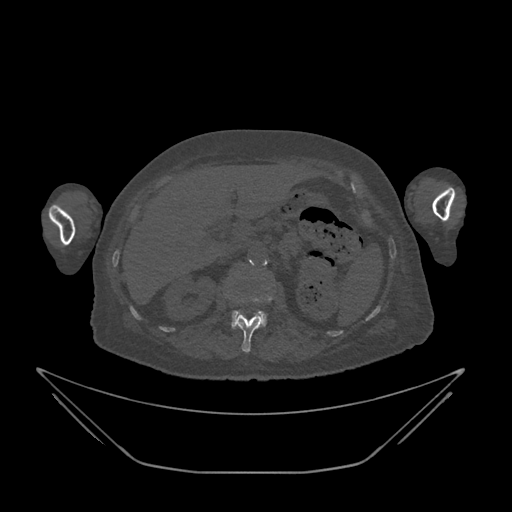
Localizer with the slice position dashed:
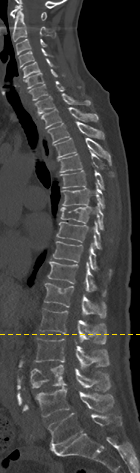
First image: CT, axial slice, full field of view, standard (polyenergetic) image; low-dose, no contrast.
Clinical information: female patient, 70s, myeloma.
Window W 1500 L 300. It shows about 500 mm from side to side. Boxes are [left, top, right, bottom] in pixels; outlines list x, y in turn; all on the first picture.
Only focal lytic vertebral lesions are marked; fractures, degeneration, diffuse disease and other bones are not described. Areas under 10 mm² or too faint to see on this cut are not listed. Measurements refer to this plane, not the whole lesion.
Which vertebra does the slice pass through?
Levels in the slice: L1 and L2.
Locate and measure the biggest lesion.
No focal lytic lesion is marked on this image.